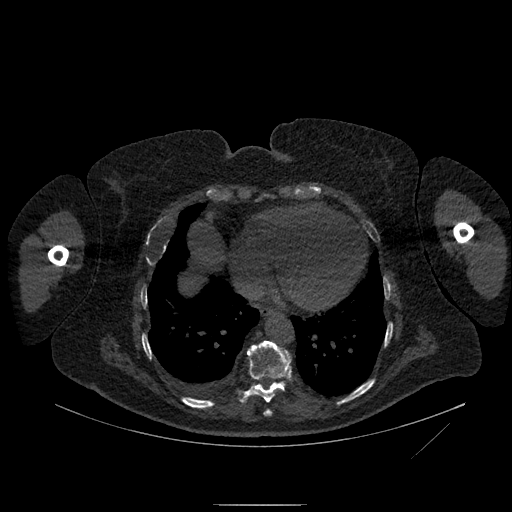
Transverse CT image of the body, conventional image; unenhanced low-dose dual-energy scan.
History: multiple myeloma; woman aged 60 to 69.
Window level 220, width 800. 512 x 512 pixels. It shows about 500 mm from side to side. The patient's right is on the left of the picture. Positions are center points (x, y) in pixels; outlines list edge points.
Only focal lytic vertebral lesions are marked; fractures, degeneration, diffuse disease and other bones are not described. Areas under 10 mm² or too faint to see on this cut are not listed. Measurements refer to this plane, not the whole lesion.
Thoracic spine.
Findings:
[{"label": "focal osteolytic lesion", "size": "3.1 x 2.1 cm", "location": "outline (269, 348) (271, 348) (278, 355) (279, 357) (277, 358) (277, 360) (279, 362) (272, 367) (268, 364) (261, 372) (255, 375) (252, 371) (252, 368) (256, 366) (254, 365) (254, 362) (251, 358) (253, 353) (259, 360) (263, 352)", "density": "mean about 50 HU"}]